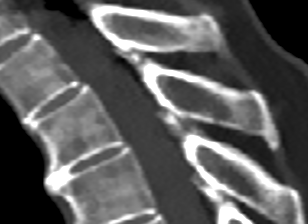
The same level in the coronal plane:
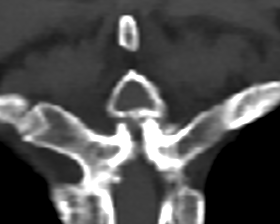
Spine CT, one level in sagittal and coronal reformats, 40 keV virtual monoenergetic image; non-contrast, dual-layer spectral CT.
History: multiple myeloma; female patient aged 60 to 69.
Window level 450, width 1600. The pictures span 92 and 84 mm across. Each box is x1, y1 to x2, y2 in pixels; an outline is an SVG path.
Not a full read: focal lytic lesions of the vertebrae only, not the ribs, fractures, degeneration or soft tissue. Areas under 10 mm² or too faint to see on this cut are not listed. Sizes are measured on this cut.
Region: thoracic spine.
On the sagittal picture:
[{"label": "focal osteolytic lesion", "size": "1.1 x 0.5 cm", "location": "outline M75 182H84L88 193L98 201V208L93 213L87 208L86 202L74 195Z"}]
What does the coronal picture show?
[{"label": "focal osteolytic lesion", "size": "1.0 x 0.7 cm", "location": "x1=116 y1=86 x2=148 y2=108"}]